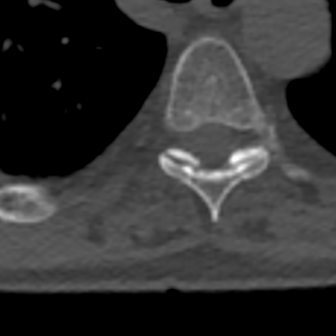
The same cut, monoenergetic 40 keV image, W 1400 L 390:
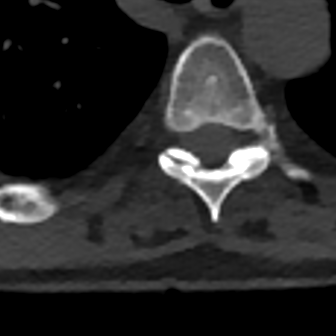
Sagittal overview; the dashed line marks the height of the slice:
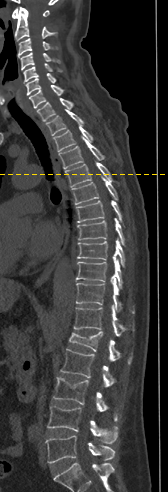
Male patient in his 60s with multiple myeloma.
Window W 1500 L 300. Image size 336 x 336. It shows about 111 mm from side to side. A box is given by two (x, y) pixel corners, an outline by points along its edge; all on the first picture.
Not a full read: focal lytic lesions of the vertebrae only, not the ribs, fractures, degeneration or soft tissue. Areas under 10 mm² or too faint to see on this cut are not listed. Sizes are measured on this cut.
First image: spine CT, axial close-up, conventional reconstruction; unenhanced low-dose dual-energy scan.
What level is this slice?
The slice cuts parts of T5 and T6.
Vertebra: (159, 35)-(266, 218).
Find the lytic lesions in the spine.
No focal lytic lesion is marked on this image.